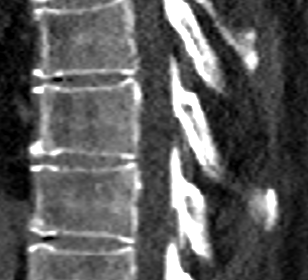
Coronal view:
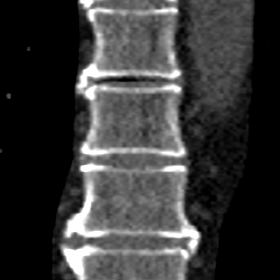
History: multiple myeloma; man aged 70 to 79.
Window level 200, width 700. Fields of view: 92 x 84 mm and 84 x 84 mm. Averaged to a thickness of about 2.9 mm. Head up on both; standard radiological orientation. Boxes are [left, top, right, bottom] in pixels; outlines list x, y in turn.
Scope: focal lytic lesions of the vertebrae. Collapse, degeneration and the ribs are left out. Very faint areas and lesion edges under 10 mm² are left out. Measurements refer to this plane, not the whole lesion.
Spine CT, one level in sagittal and coronal reformats, conventional image; non-contrast, dual-layer spectral CT.
The pictures show the thoracic spine.
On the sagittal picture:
Osteolytic lesion, 8 x 4 mm, at [50, 22, 68, 48].
Osteolytic lesion, 7 x 6 mm, outline [58, 93, 66, 93, 71, 98, 71, 109, 67, 114, 53, 107].
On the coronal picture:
- Osteolytic lesion, 7 x 2 mm, at [149, 28, 157, 50].
- Osteolytic lesion, 8 x 6 mm, outline [150, 94, 160, 94, 163, 100, 157, 101, 154, 104, 154, 113, 146, 116, 139, 105, 142, 97].
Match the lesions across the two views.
The lesion at [50, 22, 68, 48] (sagittal) is the one at [149, 28, 157, 50] (coronal): 6 mm front to back, 2 mm side to side, 8 mm tall.
The lesion at [53, 93, 71, 114] (sagittal) is the one at [139, 94, 163, 116] (coronal): 6 mm front to back, 7 mm side to side, 7 mm tall.